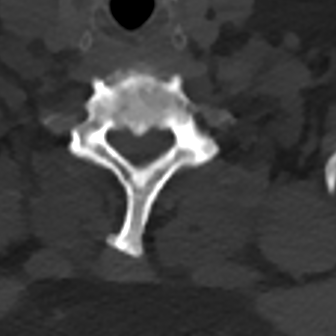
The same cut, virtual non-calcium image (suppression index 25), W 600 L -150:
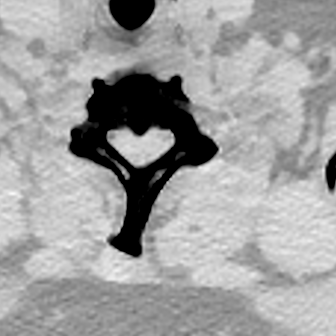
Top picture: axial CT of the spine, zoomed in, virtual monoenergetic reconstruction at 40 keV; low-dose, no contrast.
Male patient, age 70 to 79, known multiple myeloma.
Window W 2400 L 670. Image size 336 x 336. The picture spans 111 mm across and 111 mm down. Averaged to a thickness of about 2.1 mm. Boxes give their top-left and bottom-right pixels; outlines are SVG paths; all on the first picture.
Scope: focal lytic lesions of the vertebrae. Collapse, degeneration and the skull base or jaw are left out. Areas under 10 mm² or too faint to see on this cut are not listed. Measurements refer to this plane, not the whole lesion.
Region: cervical spine.
The vertebra's cross-section is at x1=41 y1=77 x2=232 y2=256.
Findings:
No focal lytic lesion is marked on this image.